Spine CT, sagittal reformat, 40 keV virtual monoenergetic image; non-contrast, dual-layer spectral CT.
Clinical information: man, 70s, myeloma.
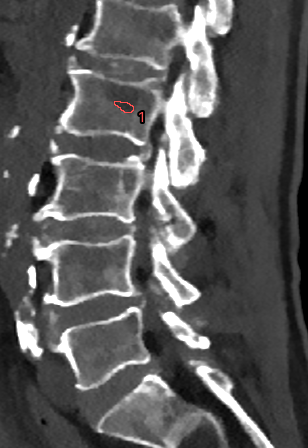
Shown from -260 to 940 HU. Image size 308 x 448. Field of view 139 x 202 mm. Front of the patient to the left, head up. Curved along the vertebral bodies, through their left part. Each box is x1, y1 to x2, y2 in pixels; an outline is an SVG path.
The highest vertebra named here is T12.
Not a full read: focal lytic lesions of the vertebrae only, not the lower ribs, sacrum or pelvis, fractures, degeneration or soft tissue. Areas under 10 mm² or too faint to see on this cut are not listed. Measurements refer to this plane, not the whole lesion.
Vertebrae in view: T12 to L5.
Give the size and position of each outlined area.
1. 8 x 4 mm focal lytic lesion, at x1=115 y1=102 x2=132 y2=111.